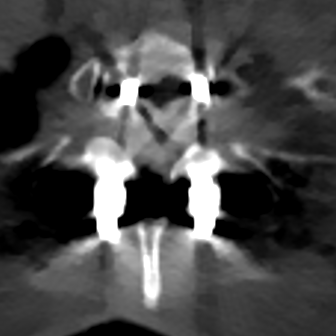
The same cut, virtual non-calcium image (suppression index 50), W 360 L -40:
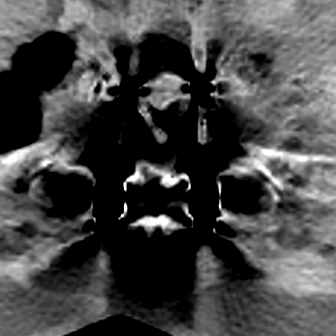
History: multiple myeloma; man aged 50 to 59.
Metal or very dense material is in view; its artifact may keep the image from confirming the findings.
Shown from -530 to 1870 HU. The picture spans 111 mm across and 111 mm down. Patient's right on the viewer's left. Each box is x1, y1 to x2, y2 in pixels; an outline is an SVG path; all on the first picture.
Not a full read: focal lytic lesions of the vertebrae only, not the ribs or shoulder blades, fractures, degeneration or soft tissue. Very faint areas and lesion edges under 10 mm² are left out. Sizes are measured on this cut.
Top picture: axial CT slice, enlarged on the vertebra, monoenergetic 40 keV image; unenhanced low-dose dual-energy scan.
Region: cervical and thoracic spine.
The slice cuts parts of C7, T1 and T2.
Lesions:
No focal lytic lesion is marked on this image.